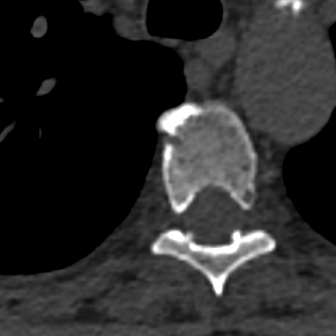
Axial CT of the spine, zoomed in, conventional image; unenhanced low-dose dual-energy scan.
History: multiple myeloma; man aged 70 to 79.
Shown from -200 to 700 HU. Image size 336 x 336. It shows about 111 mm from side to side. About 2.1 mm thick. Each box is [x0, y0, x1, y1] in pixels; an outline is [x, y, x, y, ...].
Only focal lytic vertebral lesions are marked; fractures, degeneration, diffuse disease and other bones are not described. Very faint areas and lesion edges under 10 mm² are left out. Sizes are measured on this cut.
The slice lies in the thoracic spine.
The slice passes through T5.
The vertebra's cross-section is at [151, 103, 274, 294].
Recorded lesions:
- Focal osteolytic lesion, 5 x 3 mm, at [169, 136, 181, 144].
- Focal osteolytic lesion, 4 x 4 mm, at [243, 192, 254, 203].